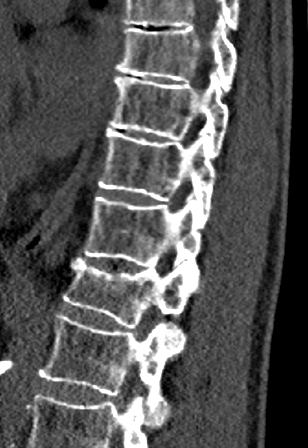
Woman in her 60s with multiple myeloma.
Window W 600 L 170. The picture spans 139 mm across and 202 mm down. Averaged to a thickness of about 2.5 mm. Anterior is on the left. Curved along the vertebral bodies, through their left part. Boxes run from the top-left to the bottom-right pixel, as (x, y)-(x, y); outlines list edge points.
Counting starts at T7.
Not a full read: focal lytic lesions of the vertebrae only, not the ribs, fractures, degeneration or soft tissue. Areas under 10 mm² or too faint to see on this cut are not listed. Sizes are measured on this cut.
Sagittal reconstruction of a spine CT, conventional image; unenhanced low-dose dual-energy scan.
Vertebrae in view: T7 to L2.
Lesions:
8 mm focal osteolytic lesion, at (136, 51)-(146, 67).
7 mm focal osteolytic lesion, at (123, 107)-(131, 121).
10 mm focal osteolytic lesion, at (137, 103)-(148, 124).
20 mm focal osteolytic lesion, outline (145, 145) (152, 147) (153, 152) (151, 160) (148, 161) (149, 168) (144, 177) (145, 181) (140, 187) (136, 187) (134, 185) (134, 177) (141, 164) (139, 157).
13 mm focal osteolytic lesion, at (167, 145)-(178, 173).
10 mm focal osteolytic lesion, at (103, 210)-(121, 229).
9 mm focal osteolytic lesion, at (43, 410)-(55, 430).